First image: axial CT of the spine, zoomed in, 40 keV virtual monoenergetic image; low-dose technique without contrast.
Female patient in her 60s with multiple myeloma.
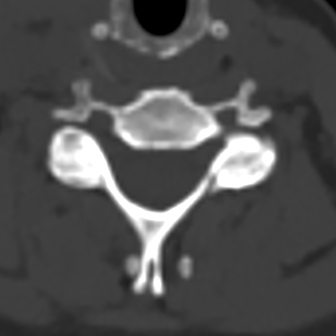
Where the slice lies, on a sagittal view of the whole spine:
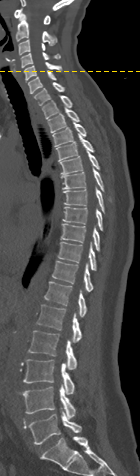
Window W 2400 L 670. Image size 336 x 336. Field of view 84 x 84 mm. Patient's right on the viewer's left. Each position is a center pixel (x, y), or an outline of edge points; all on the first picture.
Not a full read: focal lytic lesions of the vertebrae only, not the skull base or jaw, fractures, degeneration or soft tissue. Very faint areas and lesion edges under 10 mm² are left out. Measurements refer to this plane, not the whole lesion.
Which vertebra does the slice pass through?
Levels in the slice: C5 and C6.
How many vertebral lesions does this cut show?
No lytic lesion is recorded on this cut.